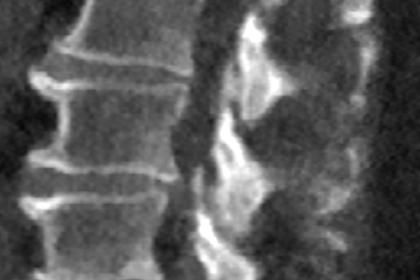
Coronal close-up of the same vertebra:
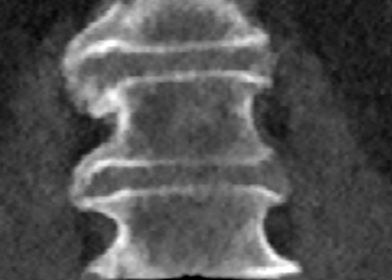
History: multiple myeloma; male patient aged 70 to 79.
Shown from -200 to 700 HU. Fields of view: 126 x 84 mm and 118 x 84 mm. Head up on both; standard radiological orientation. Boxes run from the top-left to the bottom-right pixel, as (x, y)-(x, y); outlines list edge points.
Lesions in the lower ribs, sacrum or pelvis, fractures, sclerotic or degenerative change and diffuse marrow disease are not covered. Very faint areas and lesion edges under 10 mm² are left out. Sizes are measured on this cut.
Two enlarged CT reformats of a vertebra, sagittal then coronal, 80 keV virtual monoenergetic image; low-dose, no contrast.
Region: lumbar spine.
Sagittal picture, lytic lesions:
- 7 mm osteolytic lesion, at (120, 100)-(141, 113).
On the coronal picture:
14 mm osteolytic lesion, outline (159, 92) (174, 93) (174, 105) (162, 112) (160, 117) (135, 117) (137, 113) (152, 109) (145, 98).
5 mm osteolytic lesion, at (215, 101)-(229, 117).